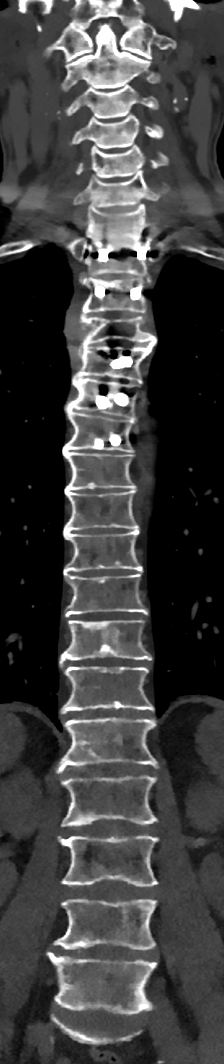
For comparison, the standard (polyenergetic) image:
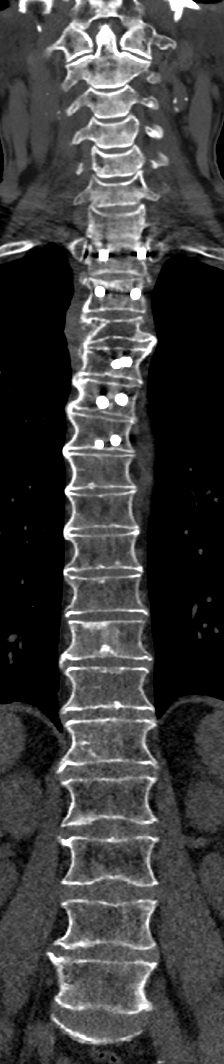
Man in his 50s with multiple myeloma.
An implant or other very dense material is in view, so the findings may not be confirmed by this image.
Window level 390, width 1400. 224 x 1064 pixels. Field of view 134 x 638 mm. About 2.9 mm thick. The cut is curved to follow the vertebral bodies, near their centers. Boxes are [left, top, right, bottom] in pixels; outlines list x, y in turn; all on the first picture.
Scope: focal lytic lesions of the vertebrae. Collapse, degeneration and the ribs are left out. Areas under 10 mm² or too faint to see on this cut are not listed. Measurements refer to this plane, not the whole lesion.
Top picture: coronal reconstruction of a spine CT, virtual monoenergetic reconstruction at 40 keV; non-contrast, dual-layer spectral CT.
Levels shown: C1 to L5.
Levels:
C1: [46, 22, 175, 60]
C2: [62, 25, 159, 89]
C3: [66, 85, 157, 118]
C4: [71, 115, 162, 148]
C5: [76, 146, 167, 177]
C6: [74, 171, 167, 207]
C7: [87, 204, 147, 242]
T1: [85, 242, 148, 275]
T2: [84, 279, 144, 312]
T3: [82, 317, 153, 343]
T4: [79, 345, 149, 381]
T5: [69, 379, 141, 419]
T6: [64, 412, 132, 452]
T7: [65, 453, 133, 489]
T8: [65, 491, 136, 530]
T9: [66, 531, 141, 570]
T10: [66, 575, 146, 614]
T11: [61, 621, 151, 660]
T12: [61, 667, 153, 712]
L1: [58, 719, 156, 770]
L2: [61, 776, 156, 826]
L3: [59, 835, 157, 885]
L4: [55, 900, 156, 948]
L5: [47, 953, 156, 1013]
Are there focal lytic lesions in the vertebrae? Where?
Focal lytic lesion, 6 x 5 mm, seen as 2 separate areas, of which the first was measured, [86, 63, 96, 70] and [102, 47, 108, 54]. 8 x 5 mm focal lytic lesion, at [129, 180, 141, 188]. Focal lytic lesion, 10 x 5 mm, at [91, 211, 104, 222]. Focal lytic lesion, 19 x 8 mm, outline [113, 323, 133, 324, 135, 326, 134, 332, 130, 336, 113, 334, 105, 335, 105, 331, 108, 325, 111, 325]. 11 x 5 mm focal lytic lesion, seen as 2 separate areas, of which the first was measured, [102, 499, 109, 516] and [77, 498, 86, 511]. 7 x 5 mm focal lytic lesion, at [117, 502, 127, 510]. Focal lytic lesion, 7 x 4 mm, at [89, 554, 97, 564]. Focal lytic lesion, 5 x 3 mm, at [126, 635, 133, 640]. Focal lytic lesion, 6 x 4 mm, at [124, 738, 131, 744]. 12 x 6 mm focal lytic lesion, at [84, 843, 95, 862]. 11 x 6 mm focal lytic lesion, at [131, 853, 141, 870]. 10 x 7 mm focal lytic lesion, at [130, 911, 141, 927]. Focal lytic lesion, 6 x 4 mm, at [105, 973, 113, 980].
Total: 13 focal lytic lesions. The largest measures 19 x 8 mm.